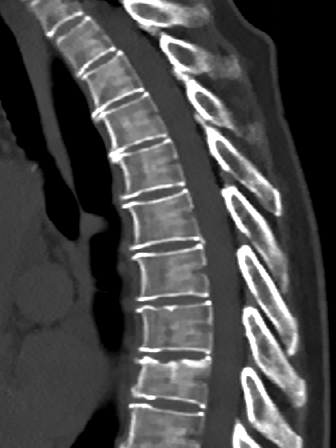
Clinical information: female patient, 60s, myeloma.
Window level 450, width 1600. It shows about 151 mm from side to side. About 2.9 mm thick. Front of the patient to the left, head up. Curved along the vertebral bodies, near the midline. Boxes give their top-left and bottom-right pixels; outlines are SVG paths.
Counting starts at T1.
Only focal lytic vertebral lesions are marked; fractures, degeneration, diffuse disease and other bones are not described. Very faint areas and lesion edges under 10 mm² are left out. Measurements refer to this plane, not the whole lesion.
Spine CT, sagittal reformat, virtual monoenergetic reconstruction at 40 keV; low-dose technique without contrast.
Vertebrae in view: T1 to T10.
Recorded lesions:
0.8 x 0.6 cm focal lytic lesion, at x1=181 y1=51 x2=193 y2=64. Focal lytic lesion, 0.7 x 0.3 cm, at x1=117 y1=129 x2=124 y2=143. Focal lytic lesion, 0.8 x 0.3 cm, at x1=136 y1=209 x2=145 y2=223. Focal lytic lesion, 0.6 x 0.4 cm, at x1=191 y1=419 x2=200 y2=431.
Summary: four focal lytic lesions.